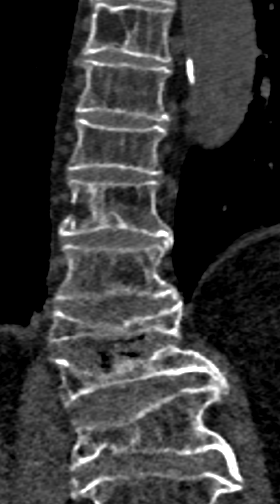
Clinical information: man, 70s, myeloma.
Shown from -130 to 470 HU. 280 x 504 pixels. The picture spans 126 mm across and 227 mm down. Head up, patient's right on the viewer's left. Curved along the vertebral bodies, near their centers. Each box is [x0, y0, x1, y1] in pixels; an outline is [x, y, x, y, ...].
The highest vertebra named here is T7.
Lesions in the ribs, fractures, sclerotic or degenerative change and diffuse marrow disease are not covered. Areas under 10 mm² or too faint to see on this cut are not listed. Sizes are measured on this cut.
Coronal reconstruction of a spine CT, conventional image; non-contrast, dual-layer spectral CT.
The image shows T7 to L3.
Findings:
Focal lytic lesion, 2.6 x 1.7 cm, outline [102, 9, 115, 15, 121, 15, 125, 10, 143, 11, 146, 15, 146, 30, 144, 32, 146, 43, 143, 46, 138, 44, 137, 23, 119, 46, 116, 46, 114, 41, 99, 43, 96, 35, 97, 15]; mean about -20 HU. Focal lytic lesion, 1.5 x 0.6 cm, seen as 2 separate areas, of which the first was measured, [92, 68, 104, 100] and [108, 93, 115, 105]; mean about 0 HU. Focal lytic lesion, 1.9 x 1.1 cm, seen as 2 separate areas, of which the first was measured, outline [142, 136, 145, 136, 146, 140, 141, 147, 141, 151, 136, 154, 139, 157, 136, 164, 112, 160, 112, 153, 116, 148, 122, 149, 126, 141, 128, 141, 132, 144, 131, 148, 134, 150, 136, 144, 140, 142, 138, 138] and [86, 139, 100, 155]; mean about 0 HU. Focal lytic lesion, 1.6 x 0.8 cm, at [73, 189, 90, 224]; mean about -20 HU. 2.8 x 1.7 cm focal lytic lesion, outline [130, 186, 135, 189, 139, 196, 142, 195, 143, 190, 148, 191, 150, 198, 148, 214, 157, 222, 154, 230, 139, 227, 125, 219, 123, 212, 128, 207, 120, 201, 113, 198, 108, 201, 105, 200, 106, 190]; mean about -20 HU. 1.7 x 1.2 cm focal lytic lesion, at [110, 257, 144, 287]; mean about -30 HU. 0.8 x 0.5 cm focal lytic lesion, at [66, 375, 80, 389]. Focal lytic lesion, 0.8 x 0.5 cm, at [164, 355, 180, 365]. 1.3 x 0.5 cm focal lytic lesion, at [91, 431, 120, 442]; mean about -20 HU. Focal lytic lesion, 1.9 x 1.3 cm, at [160, 403, 189, 444]; mean about -20 HU. Focal lytic lesion, partly visible, outline [198, 481, 204, 481, 207, 486, 209, 495, 207, 502, 199, 500, 191, 487, 186, 497, 190, 502, 199, 503, 137, 503, 141, 498, 137, 495, 133, 495, 127, 503, 109, 503, 111, 498, 117, 501, 121, 500, 130, 489, 141, 488, 145, 484, 184, 482, 191, 485]; mean about -20 HU.
In all, eleven focal lytic lesions on this image.